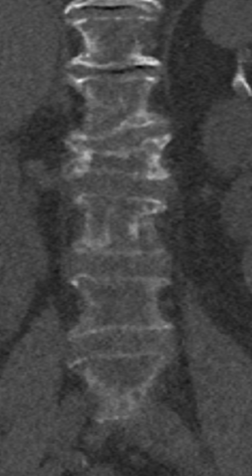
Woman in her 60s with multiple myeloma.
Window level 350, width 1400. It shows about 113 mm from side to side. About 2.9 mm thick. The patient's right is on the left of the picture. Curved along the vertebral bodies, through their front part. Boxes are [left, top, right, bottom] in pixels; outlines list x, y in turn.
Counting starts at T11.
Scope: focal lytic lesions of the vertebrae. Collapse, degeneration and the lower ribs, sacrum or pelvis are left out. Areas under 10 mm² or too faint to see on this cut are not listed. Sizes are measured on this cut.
Spine CT, coronal reformat, conventional reconstruction; non-contrast, dual-layer spectral CT.
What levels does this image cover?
The image shows T11 to L5.
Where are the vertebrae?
T11: [65, 0, 159, 11]
T12: [70, 16, 160, 67]
L1: [68, 75, 164, 139]
L2: [65, 134, 171, 179]
L3: [75, 195, 166, 254]
L4: [70, 275, 171, 336]
L5: [69, 353, 163, 418]
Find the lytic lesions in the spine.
Focal lytic lesion, 5 by 3 mm, at [124, 205, 134, 212].